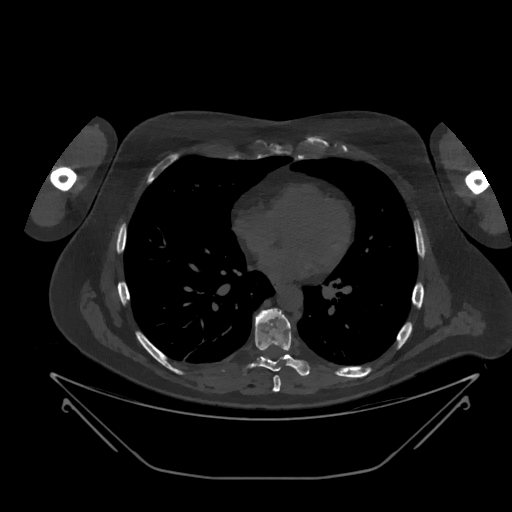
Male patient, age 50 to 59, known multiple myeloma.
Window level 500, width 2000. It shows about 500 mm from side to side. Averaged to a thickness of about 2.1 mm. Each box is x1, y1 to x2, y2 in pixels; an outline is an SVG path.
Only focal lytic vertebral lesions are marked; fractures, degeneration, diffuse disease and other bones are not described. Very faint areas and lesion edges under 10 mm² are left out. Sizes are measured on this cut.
CT, axial slice, full field of view, virtual monoenergetic reconstruction at 40 keV; low-dose technique without contrast.
The slice lies in the thoracic spine.
The slice cuts parts of T8 and T9.
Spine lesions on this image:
Lytic lesion, 4 x 4 mm, at x1=258 y1=341 x2=261 y2=344. Lytic lesion, 22 x 12 mm, in 3 parts (size of the first), x1=259 y1=317 x2=277 y2=333, x1=283 y1=329 x2=288 y2=334 and x1=271 y1=337 x2=274 y2=340. 13 x 7 mm lytic lesion, at x1=275 y1=360 x2=285 y2=367.
Summary: three lytic lesions. The largest measures 22 x 12 mm.